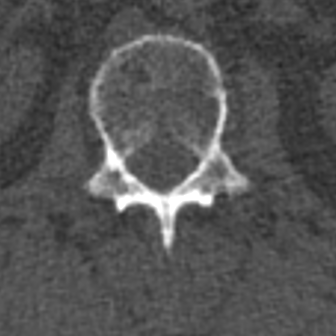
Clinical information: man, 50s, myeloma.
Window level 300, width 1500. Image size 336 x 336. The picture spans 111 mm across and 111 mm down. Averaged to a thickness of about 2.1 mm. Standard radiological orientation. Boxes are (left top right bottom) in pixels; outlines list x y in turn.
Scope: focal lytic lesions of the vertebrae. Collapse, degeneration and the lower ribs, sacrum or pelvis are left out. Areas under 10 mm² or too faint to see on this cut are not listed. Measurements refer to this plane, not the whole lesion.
Spine CT, axial close-up, standard (polyenergetic) image; non-contrast, dual-layer spectral CT.
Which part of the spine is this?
Region: lumbar spine.
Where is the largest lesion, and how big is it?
- 11 x 6 mm focal osteolytic lesion, at (119 59 148 84).